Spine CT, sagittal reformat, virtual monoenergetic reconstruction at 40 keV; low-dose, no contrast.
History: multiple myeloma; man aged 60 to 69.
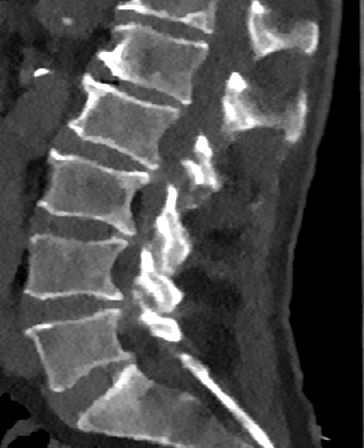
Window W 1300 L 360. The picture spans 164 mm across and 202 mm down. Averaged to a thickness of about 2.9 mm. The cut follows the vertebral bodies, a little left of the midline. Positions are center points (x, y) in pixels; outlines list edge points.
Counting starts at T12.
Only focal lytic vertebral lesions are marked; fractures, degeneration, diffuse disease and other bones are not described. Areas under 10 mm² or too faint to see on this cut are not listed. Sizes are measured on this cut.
Vertebrae in view: T12 to L5.
Recorded lesions:
Lytic lesion, partly shown, at center (161, 5). 1.2 x 0.5 cm lytic lesion, at center (148, 60).
In all, two lytic lesions on this image.